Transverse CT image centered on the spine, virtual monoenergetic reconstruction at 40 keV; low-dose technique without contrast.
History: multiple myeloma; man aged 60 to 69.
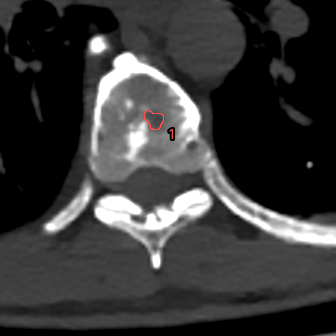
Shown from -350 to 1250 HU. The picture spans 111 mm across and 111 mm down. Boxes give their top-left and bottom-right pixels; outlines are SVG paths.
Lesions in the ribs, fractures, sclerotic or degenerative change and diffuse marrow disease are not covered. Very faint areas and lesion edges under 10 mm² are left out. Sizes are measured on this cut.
Thoracic spine.
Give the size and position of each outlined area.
1. 7 by 5 mm osteolytic lesion, at x1=145 y1=111 x2=162 y2=128.